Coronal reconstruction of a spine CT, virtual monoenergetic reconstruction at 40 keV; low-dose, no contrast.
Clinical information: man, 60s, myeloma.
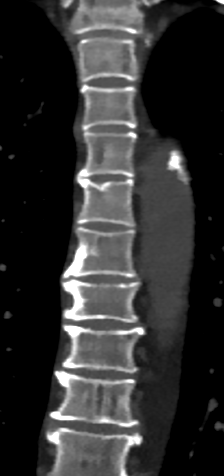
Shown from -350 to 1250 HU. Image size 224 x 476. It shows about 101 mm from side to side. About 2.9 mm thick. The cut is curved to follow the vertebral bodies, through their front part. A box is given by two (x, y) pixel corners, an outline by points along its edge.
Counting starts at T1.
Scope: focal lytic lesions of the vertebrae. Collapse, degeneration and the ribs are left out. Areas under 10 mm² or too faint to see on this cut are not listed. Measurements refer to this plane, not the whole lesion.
The image shows T1 to T10.
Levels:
T1: (71, 0)-(142, 33)
T2: (78, 38)-(138, 80)
T3: (82, 86)-(136, 128)
T4: (80, 132)-(135, 175)
T5: (78, 179)-(133, 225)
T6: (65, 228)-(135, 276)
T7: (64, 281)-(138, 322)
T8: (63, 327)-(144, 372)
T9: (52, 373)-(135, 426)
T10: (47, 428)-(139, 475)
Findings:
9 x 4 mm focal osteolytic lesion, at (95, 144)-(105, 163).
4 x 3 mm focal osteolytic lesion, at (84, 400)-(92, 408).